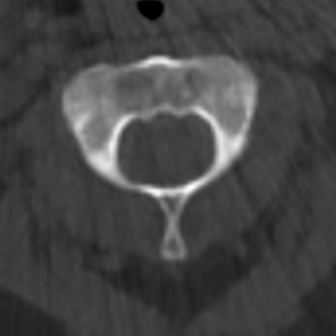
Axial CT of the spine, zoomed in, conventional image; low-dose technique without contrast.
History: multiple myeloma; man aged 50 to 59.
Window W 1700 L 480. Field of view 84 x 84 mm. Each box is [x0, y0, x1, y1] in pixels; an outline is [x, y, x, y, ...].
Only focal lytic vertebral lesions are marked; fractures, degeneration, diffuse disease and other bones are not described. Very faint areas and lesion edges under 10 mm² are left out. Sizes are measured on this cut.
Level: C2.
Recorded lesions:
No lytic lesion was outlined on this cut.